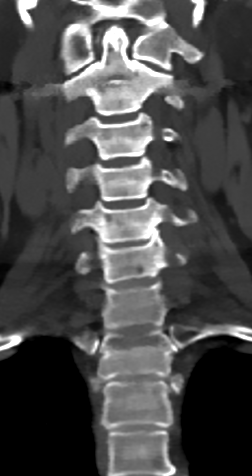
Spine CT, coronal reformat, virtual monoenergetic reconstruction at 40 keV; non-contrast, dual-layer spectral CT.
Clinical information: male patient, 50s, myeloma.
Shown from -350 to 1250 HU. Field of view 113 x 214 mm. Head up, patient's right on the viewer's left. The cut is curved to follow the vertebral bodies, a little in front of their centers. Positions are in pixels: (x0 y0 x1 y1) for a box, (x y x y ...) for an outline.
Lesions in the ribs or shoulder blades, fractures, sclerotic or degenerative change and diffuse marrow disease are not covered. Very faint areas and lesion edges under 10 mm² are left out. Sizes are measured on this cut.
The image shows C1 to T3.
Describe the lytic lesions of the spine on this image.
[{"label": "focal lytic lesion", "size": "9 x 2 mm", "location": "(105 75 125 80)"},
{"label": "focal lytic lesion", "size": "24 x 10 mm", "location": "outline (136 325 149 328 148 334 157 336 160 339 153 344 128 344 126 347 120 347 118 345 113 346 108 343 110 339 121 338 123 336 119 334 119 331 126 327)"},
{"label": "focal lytic lesion", "size": "6 x 3 mm", "location": "(154 457 161 467)"}]